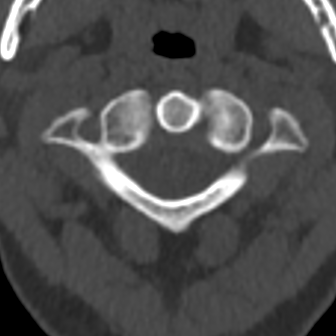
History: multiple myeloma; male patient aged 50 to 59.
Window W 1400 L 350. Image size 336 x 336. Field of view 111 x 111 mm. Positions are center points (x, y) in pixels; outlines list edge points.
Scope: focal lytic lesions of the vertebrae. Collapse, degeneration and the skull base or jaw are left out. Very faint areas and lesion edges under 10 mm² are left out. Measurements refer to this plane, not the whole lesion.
Axial CT of the spine, zoomed in, standard (polyenergetic) image; non-contrast, dual-layer spectral CT.
Levels in the slice: C1 and C2.
Recorded lesions:
No focal lytic lesion is marked on this image.